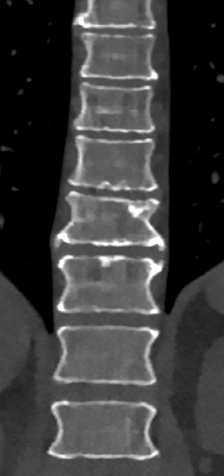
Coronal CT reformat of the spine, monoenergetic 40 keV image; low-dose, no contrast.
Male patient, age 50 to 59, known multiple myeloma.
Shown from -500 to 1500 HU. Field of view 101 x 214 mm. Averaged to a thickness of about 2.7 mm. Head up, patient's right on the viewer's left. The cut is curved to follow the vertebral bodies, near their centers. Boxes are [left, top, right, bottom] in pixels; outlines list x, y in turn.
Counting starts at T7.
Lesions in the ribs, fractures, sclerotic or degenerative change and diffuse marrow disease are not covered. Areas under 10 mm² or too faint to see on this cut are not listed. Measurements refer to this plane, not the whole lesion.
The image shows T7 to L2.
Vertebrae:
T7: [75, 0, 156, 28]
T8: [80, 32, 157, 79]
T9: [73, 83, 153, 132]
T10: [69, 136, 157, 190]
T11: [57, 192, 164, 248]
T12: [57, 255, 162, 313]
L1: [53, 325, 158, 385]
L2: [48, 401, 158, 459]
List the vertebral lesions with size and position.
[{"label": "lytic lesion", "size": "9 x 4 mm", "location": "[136, 1, 145, 20]"},
{"label": "lytic lesion", "size": "7 x 4 mm", "location": "[136, 43, 145, 57]"},
{"label": "lytic lesion", "size": "5 x 2 mm", "location": "[86, 96, 96, 101]"},
{"label": "lytic lesion", "size": "9 x 4 mm", "location": "seen as 2 separate areas, of which the first was measured, [138, 91, 146, 110] and [120, 94, 133, 105]"},
{"label": "lytic lesion", "size": "8 x 7 mm", "location": "[88, 264, 103, 280]"},
{"label": "lytic lesion", "size": "8 x 6 mm", "location": "[126, 263, 138, 278]"}]